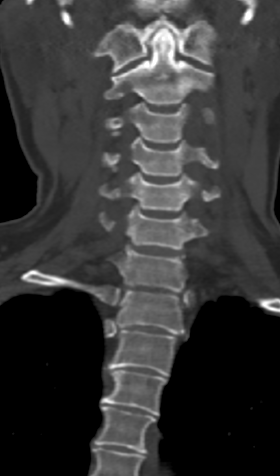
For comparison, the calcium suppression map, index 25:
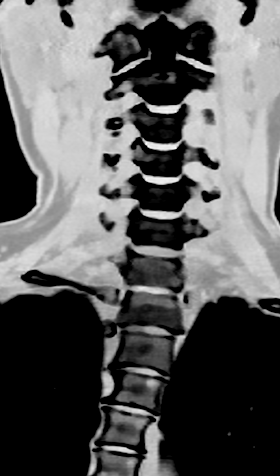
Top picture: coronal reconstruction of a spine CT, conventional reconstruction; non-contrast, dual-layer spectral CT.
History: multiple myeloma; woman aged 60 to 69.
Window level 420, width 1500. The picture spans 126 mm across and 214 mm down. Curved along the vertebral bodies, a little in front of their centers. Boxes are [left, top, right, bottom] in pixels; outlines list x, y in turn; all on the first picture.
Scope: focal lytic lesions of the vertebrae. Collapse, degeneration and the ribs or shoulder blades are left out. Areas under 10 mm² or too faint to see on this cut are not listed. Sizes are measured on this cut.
The image shows C1 to T5.
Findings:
No focal lytic lesion is marked on this image.